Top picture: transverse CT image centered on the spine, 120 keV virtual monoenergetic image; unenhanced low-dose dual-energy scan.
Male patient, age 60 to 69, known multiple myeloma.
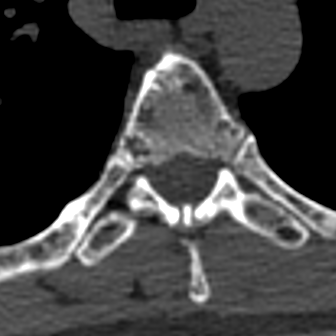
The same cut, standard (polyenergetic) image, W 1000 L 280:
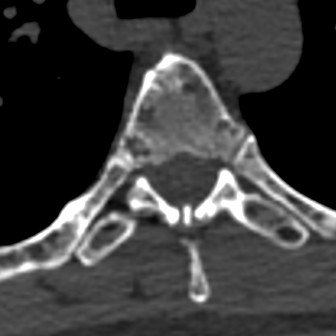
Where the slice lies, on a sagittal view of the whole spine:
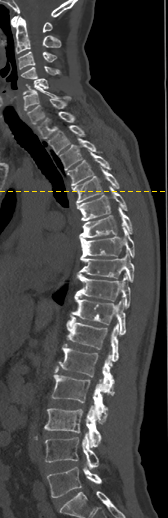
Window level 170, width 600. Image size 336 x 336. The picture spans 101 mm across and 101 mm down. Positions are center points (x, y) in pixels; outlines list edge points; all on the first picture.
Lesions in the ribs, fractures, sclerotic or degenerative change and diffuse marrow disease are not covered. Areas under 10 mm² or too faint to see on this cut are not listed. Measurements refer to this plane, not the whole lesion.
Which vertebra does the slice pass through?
The slice cuts parts of T5 and T6.
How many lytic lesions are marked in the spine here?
Three lytic lesions.
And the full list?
Lytic lesion, 8 by 4 mm, at center (137, 147).
Lytic lesion, 6 by 5 mm, at center (146, 117).
Lytic lesion, 5 by 3 mm, at center (192, 86).